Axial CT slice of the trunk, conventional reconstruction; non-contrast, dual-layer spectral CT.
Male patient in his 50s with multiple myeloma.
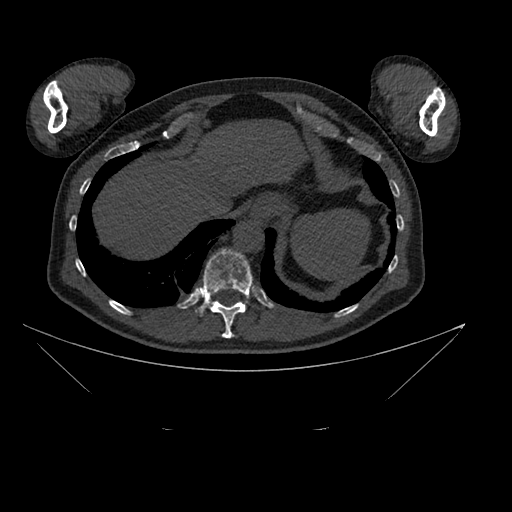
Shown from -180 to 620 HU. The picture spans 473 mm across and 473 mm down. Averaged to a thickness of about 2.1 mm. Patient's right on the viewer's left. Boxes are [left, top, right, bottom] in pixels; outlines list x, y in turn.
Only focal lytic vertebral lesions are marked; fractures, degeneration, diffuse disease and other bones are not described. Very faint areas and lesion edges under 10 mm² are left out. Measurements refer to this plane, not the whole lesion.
Thoracic spine.
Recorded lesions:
Lytic lesion, 5 by 4 mm, at [208, 290, 212, 294]. Lytic lesion, 7 by 3 mm, at [217, 264, 221, 269]. 10 by 8 mm lytic lesion, at [219, 271, 228, 279]. Lytic lesion, 20 by 14 mm, at [231, 264, 246, 281].
Summary: four lytic lesions. Largest: 20 by 14 mm.